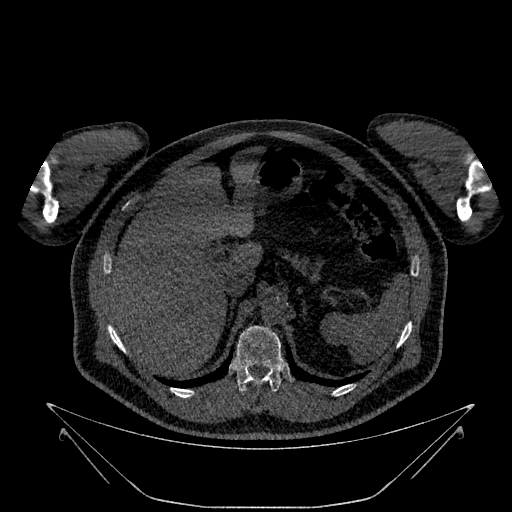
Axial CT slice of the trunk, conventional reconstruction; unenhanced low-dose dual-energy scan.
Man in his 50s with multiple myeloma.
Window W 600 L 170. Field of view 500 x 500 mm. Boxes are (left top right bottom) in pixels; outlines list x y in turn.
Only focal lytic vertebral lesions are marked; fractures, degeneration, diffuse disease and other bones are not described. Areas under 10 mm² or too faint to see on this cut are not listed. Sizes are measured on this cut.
The slice lies in the thoracic spine.
The slice passes through T12.
The vertebra's cross-section is at (235 326 283 391).
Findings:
No lytic lesion was outlined on this cut.